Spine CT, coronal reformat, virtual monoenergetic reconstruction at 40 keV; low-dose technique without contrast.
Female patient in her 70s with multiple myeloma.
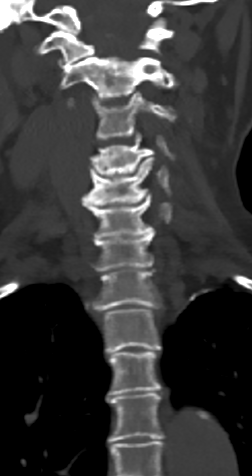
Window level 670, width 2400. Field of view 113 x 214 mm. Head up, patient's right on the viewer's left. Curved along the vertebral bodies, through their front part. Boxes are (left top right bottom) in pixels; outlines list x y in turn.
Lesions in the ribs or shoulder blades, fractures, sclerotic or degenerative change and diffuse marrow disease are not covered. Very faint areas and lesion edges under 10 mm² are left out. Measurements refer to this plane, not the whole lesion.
Vertebrae in view: C1 to T5.
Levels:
C1: (37 27 172 65); C2: (60 58 176 97); C3: (68 92 176 138); C4: (91 138 166 174); C5: (82 158 169 205); C6: (86 197 170 238); C7: (95 237 152 270); T1: (93 271 157 310); T2: (104 310 159 350); T3: (109 352 159 394); T4: (109 393 163 440); T5: (111 442 162 475)
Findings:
5 x 3 mm focal osteolytic lesion, at (117 186 126 193).
Summary: one focal osteolytic lesion.